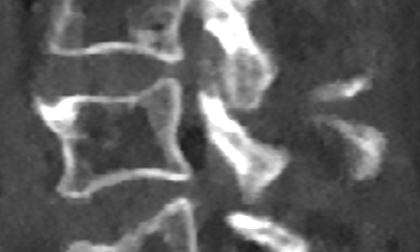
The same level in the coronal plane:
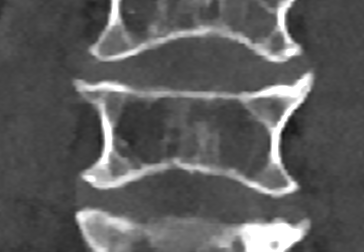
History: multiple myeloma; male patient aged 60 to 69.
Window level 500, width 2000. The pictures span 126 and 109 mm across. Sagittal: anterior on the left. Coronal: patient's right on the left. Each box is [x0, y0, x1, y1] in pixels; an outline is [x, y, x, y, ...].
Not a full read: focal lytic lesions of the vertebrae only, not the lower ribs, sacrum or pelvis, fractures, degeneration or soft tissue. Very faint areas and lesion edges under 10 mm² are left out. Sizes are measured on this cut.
Spine CT, one level in sagittal and coronal reformats, 40 keV virtual monoenergetic image; low-dose technique without contrast.
Lumbar spine.
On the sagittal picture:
| Finding | Size | Location |
|---|---|---|
| lytic lesion | partly visible | outline [73, 0, 156, 0, 147, 12, 154, 22, 162, 24, 163, 37, 155, 31, 150, 21, 136, 19, 129, 13, 128, 40, 94, 41, 84, 45, 83, 25, 86, 18, 80, 8, 73, 4] |
| lytic lesion | 31 x 22 mm | outline [91, 102, 100, 104, 109, 115, 119, 114, 124, 108, 145, 108, 153, 139, 166, 164, 123, 167, 96, 175, 75, 152, 76, 144, 85, 137, 77, 123, 79, 111] |
| lytic lesion | partly visible | outline [156, 232, 166, 243, 171, 246, 184, 246, 186, 250, 139, 251, 145, 237] |
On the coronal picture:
| Finding | Size | Location |
|---|---|---|
| lytic lesion | 18 x 10 mm | seen as 4 separate areas, of which the first was measured, outline [251, 1, 276, 18, 271, 34, 279, 34, 283, 38, 283, 45, 279, 50, 272, 50, 270, 35, 250, 39, 243, 31, 234, 29, 229, 23, 230, 16, 242, 20], outline [122, 0, 155, 0, 156, 5, 145, 35, 138, 36, 128, 29, 122, 18], [200, 0, 218, 20] and [177, 13, 192, 26] |
| lytic lesion | 28 x 16 mm | seen as 2 separate areas, of which the first was measured, outline [232, 100, 246, 109, 248, 118, 261, 124, 270, 136, 267, 163, 254, 176, 223, 162, 214, 115, 188, 123, 194, 106, 207, 113] and outline [161, 98, 166, 101, 169, 111, 166, 125, 179, 131, 176, 151, 159, 162, 142, 162, 137, 157, 120, 155, 116, 146, 123, 147, 127, 142, 115, 135, 116, 113, 109, 110, 109, 102, 120, 109, 134, 100, 156, 101] |
| lytic lesion | partly visible | [135, 242, 153, 251] |